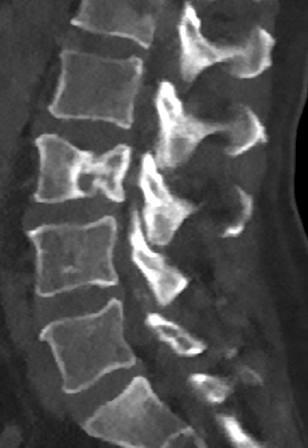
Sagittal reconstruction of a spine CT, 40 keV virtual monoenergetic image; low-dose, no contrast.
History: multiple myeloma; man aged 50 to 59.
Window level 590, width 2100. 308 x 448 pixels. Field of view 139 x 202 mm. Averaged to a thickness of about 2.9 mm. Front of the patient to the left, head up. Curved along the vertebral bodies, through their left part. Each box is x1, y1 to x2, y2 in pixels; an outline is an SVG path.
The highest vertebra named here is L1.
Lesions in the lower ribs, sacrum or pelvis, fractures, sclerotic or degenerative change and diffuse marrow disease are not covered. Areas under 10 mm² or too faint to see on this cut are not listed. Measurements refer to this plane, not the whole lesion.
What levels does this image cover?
The image shows L1 to L5.
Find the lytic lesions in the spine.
- Osteolytic lesion, partly visible, at x1=132 y1=0 x2=154 y2=16.
- Osteolytic lesion, 14 by 8 mm, seen as 2 separate areas, of which the first was measured, outline M85 175H93L91 184L88 187L92 190L99 189L104 196H90L79 187V178Z and x1=108 y1=156 x2=120 y2=165.